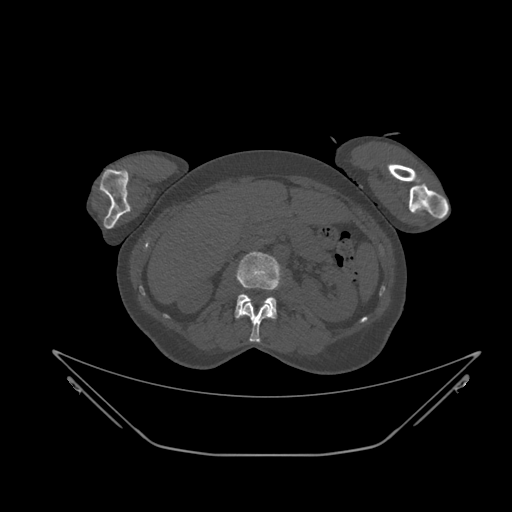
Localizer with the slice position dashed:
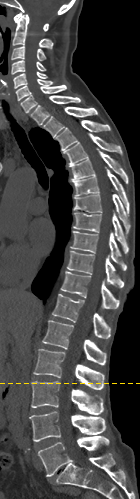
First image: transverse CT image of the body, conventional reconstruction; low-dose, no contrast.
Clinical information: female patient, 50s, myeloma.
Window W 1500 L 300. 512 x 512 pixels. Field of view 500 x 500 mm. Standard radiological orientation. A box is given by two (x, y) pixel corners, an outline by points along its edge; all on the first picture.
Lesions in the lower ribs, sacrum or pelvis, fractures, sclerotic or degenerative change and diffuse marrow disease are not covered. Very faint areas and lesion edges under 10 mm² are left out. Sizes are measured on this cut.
Levels in the slice: L2 and L3.
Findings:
No lytic lesion was outlined on this cut.